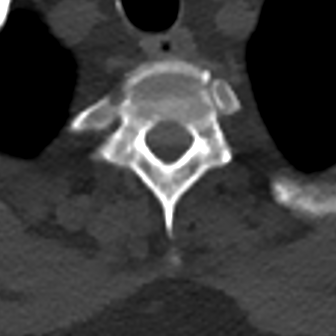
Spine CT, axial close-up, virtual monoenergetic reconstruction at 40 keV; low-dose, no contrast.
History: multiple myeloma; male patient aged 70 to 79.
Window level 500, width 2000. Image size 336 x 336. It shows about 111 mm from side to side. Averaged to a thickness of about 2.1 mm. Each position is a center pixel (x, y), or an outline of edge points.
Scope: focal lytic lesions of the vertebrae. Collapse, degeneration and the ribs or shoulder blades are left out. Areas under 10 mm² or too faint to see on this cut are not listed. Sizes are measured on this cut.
Region: thoracic spine.
Recorded lesions:
No lytic lesion was outlined on this cut.